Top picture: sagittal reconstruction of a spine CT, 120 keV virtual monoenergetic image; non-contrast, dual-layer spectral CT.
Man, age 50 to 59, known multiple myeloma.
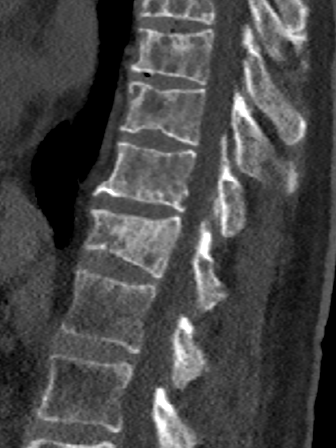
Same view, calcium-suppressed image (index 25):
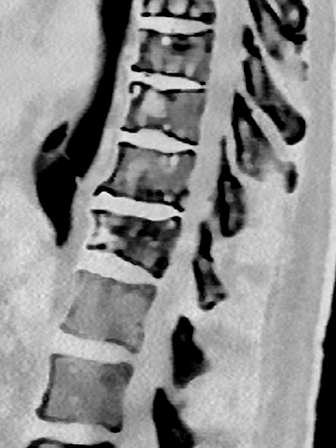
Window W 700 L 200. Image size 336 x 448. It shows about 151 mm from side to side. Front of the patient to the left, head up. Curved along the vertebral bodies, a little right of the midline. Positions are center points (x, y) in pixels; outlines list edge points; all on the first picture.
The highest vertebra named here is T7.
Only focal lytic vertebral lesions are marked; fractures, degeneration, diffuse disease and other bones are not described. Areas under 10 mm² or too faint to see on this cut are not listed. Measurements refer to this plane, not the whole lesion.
Levels shown: T7 to L3.
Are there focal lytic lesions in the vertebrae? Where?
| Finding | Size | Location |
|---|---|---|
| focal lytic lesion | partly shown | in 3 parts, center (177, 6), center (154, 6) and center (199, 10) |
| focal lytic lesion | 10 x 6 mm | in 3 parts (size of the first), center (157, 59), center (171, 68) and center (189, 70) |
| focal lytic lesion | 4 x 3 mm | center (165, 40) |
| focal lytic lesion | 5 x 2 mm | center (136, 91) |
| focal lytic lesion | 13 x 10 mm | center (152, 103) |
| focal lytic lesion | 10 x 8 mm | in 2 parts (size of the first), center (168, 163) and center (135, 169) |
| focal lytic lesion | 5 x 3 mm | center (185, 201) |
| focal lytic lesion | 16 x 11 mm | outline (102, 219) (106, 224) (107, 232) (124, 243) (123, 248) (108, 248) (104, 242) (91, 242) (93, 237) (99, 234) (99, 228) (103, 224) |
| focal lytic lesion | 6 x 5 mm | center (149, 260) |
| focal lytic lesion | 6 x 3 mm | center (75, 368) |